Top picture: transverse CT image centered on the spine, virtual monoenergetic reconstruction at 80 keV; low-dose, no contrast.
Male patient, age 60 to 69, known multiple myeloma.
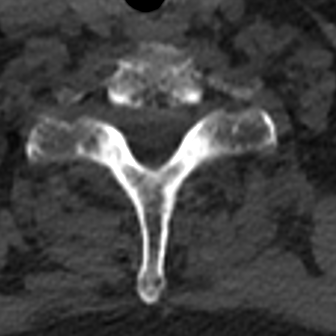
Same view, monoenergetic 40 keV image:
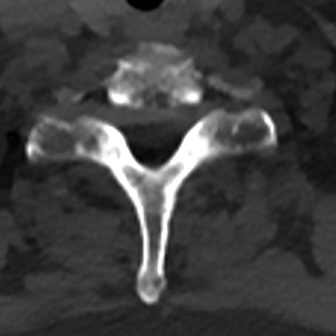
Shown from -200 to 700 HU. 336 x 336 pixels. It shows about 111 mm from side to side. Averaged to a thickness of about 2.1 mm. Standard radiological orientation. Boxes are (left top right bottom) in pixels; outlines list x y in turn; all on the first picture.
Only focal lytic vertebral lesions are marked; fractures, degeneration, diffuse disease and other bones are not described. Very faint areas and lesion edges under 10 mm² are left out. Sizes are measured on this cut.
Cervical and thoracic spine.
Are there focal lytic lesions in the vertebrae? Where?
No focal lytic lesion is marked on this image.